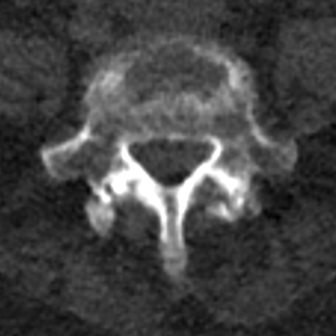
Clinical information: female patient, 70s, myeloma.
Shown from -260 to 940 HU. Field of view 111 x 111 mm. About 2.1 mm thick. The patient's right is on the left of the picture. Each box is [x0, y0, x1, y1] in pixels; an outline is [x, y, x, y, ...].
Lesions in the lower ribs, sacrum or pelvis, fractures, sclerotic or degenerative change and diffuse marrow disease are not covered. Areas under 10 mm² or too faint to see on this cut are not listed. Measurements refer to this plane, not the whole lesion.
Transverse CT image centered on the spine, standard (polyenergetic) image; unenhanced low-dose dual-energy scan.
The slice lies in the lumbar spine.
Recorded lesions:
[{"label": "focal lytic lesion", "size": "10 x 7 mm", "location": "outline [82, 151, 92, 158, 98, 168, 97, 173, 82, 173, 69, 166, 69, 161]"},
{"label": "focal lytic lesion", "size": "12 x 7 mm", "location": "outline [219, 115, 241, 115, 248, 122, 248, 126, 241, 132, 228, 135, 224, 129, 214, 124, 215, 118]"}]